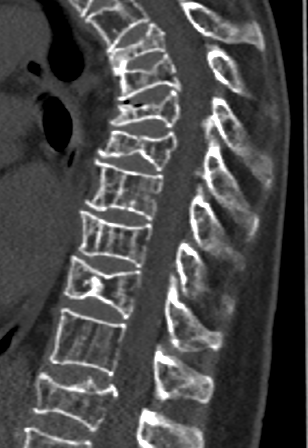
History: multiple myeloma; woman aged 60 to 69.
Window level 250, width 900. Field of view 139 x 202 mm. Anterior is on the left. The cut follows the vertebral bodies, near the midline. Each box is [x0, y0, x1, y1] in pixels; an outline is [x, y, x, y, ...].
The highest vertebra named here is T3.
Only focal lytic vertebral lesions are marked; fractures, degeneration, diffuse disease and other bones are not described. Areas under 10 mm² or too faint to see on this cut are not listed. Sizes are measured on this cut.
Spine CT, sagittal reformat, conventional reconstruction; low-dose, no contrast.
Levels shown: T3 to L2.
Lesions:
- Focal lytic lesion, 16 x 11 mm, seen as 2 separate areas, of which the first was measured, outline [104, 12, 115, 12, 122, 19, 129, 22, 125, 27, 113, 31, 115, 34, 113, 40, 94, 18] and [126, 2, 141, 17]; mean about -10 HU.
- Focal lytic lesion, 6 x 4 mm, seen as 2 separate areas, of which the first was measured, [128, 74, 138, 87] and [161, 72, 171, 79].
- Focal lytic lesion, 8 x 6 mm, at [161, 102, 173, 119].
- Focal lytic lesion, 12 x 5 mm, seen as 2 separate areas, of which the first was measured, [153, 139, 171, 157] and [126, 139, 134, 146].
- Focal lytic lesion, 9 x 6 mm, seen as 3 separate areas, of which the first was measured, [124, 176, 139, 193], [107, 169, 113, 182] and [105, 193, 112, 203].
- Focal lytic lesion, 8 x 5 mm, seen as 3 separate areas, of which the first was measured, [113, 241, 128, 254], [137, 230, 147, 251] and [87, 236, 94, 250].
- Focal lytic lesion, 11 x 7 mm, seen as 2 separate areas, of which the first was measured, [103, 279, 117, 300] and [74, 273, 90, 293]; mean about -20 HU.
- Focal lytic lesion, 20 x 8 mm, seen as 3 separate areas, of which the first was measured, outline [76, 319, 83, 320, 84, 324, 80, 327, 80, 333, 73, 338, 71, 346, 61, 357, 59, 355, 59, 349, 62, 342, 69, 334, 66, 325], [81, 331, 93, 357] and [113, 328, 119, 336]; mean about 0 HU.
- Focal lytic lesion, 5 x 2 mm, at [42, 385, 47, 396].
- Focal lytic lesion, 4 x 3 mm, at [73, 401, 81, 409].